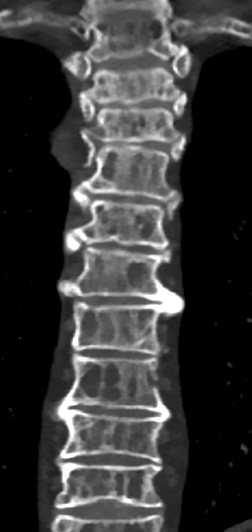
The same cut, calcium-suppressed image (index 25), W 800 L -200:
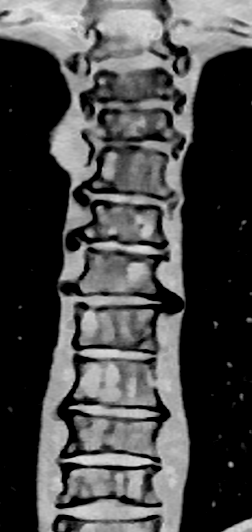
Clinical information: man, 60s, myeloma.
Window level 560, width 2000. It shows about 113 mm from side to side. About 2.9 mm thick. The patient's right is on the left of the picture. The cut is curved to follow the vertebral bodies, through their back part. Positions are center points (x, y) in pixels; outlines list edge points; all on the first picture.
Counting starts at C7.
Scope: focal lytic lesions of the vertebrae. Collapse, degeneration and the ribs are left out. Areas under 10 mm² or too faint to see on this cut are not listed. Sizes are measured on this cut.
Top picture: coronal reconstruction of a spine CT, monoenergetic 40 keV image; low-dose, no contrast.
The image shows C7 to T11.
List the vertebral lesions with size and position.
| Label | Size on this cut | Position |
|---|---|---|
| focal osteolytic lesion | 4 x 3 mm | center (129, 27) |
| focal osteolytic lesion | 9 x 6 mm | center (155, 29) |
| focal osteolytic lesion | 16 x 10 mm | outline (122, 115) (129, 118) (131, 123) (133, 121) (138, 122) (143, 118) (144, 126) (137, 124) (135, 129) (138, 133) (136, 135) (124, 137) (123, 133) (130, 130) (131, 126) (129, 123) (124, 123) (118, 131) (111, 129) (120, 121) (119, 118) |
| focal osteolytic lesion | 12 x 6 mm | center (110, 165) |
| focal osteolytic lesion | 7 x 3 mm | center (135, 169) |
| focal osteolytic lesion | 4 x 3 mm | center (89, 232) |
| focal osteolytic lesion | 12 x 8 mm | center (144, 226) |
| focal osteolytic lesion | 5 x 4 mm | center (99, 260) |
| focal osteolytic lesion | 11 x 8 mm | seen as 2 separate areas, of which the first was measured, center (136, 272) and center (121, 284) |
| focal osteolytic lesion | 12 x 8 mm | seen as 2 separate areas, of which the first was measured, center (89, 322) and center (144, 315) |
| focal osteolytic lesion | 15 x 9 mm | seen as 4 separate areas, of which the first was measured, center (90, 380), center (111, 382), center (132, 387) and center (151, 378) |
| focal osteolytic lesion | 11 x 6 mm | seen as 2 separate areas, of which the first was measured, center (136, 435) and center (117, 435) |
| focal osteolytic lesion | 13 x 6 mm | seen as 3 separate areas, of which the first was measured, center (135, 484), center (118, 483) and center (98, 488) |
| focal osteolytic lesion | partly visible | seen as 2 separate areas, center (138, 527) and center (87, 527) |